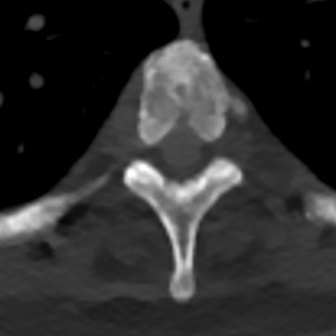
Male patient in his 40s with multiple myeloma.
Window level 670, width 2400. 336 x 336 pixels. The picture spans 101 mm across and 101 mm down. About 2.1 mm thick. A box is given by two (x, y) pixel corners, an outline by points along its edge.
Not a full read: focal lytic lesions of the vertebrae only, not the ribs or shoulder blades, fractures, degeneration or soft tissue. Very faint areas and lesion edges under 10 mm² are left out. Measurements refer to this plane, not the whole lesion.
Transverse CT image centered on the spine, 40 keV virtual monoenergetic image; low-dose technique without contrast.
Region: thoracic spine.
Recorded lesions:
No lytic lesion is recorded on this cut.